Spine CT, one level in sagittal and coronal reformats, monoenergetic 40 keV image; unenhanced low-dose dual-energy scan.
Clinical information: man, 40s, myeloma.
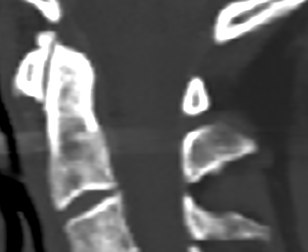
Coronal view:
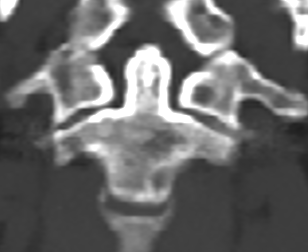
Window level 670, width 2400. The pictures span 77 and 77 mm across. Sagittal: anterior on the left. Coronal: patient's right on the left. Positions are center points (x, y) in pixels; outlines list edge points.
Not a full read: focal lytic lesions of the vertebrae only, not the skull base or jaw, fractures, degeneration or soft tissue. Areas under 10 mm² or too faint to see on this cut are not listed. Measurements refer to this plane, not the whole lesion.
Cervical spine.
The pictures are centered on C2. Also in view: C1 and C3.
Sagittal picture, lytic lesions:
- Lytic lesion, 0.6 x 0.4 cm, at center (69, 143).
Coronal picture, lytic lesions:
- Lytic lesion, 0.9 x 0.6 cm, at center (162, 141).
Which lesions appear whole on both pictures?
Sagittal center (69, 143) matches coronal center (162, 141); AP 4 mm, transverse 9 mm, craniocaudal 6 mm.